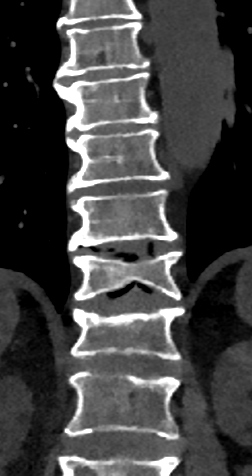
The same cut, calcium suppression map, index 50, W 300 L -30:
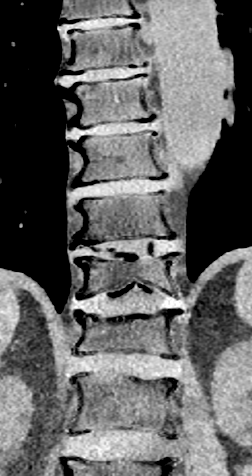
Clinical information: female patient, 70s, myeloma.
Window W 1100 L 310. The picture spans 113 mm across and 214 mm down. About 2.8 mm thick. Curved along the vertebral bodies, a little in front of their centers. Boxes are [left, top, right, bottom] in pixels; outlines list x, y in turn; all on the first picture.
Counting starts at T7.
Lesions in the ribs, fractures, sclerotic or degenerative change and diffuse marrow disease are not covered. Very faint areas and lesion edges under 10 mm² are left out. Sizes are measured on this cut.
First image: coronal CT reformat of the spine, 40 keV virtual monoenergetic image; non-contrast, dual-layer spectral CT.
The image shows T7 to L3.
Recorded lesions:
[{"label": "focal osteolytic lesion", "size": "5 mm", "location": "[96, 52, 103, 62]"},
{"label": "focal osteolytic lesion", "size": "7 mm", "location": "[129, 102, 138, 116]"},
{"label": "focal osteolytic lesion", "size": "14 mm", "location": "outline [144, 327, 150, 340, 150, 334, 156, 338, 160, 336, 162, 330, 163, 331, 164, 346, 162, 350, 155, 350, 152, 347, 148, 349, 147, 343, 142, 341, 142, 337, 139, 337, 139, 333]"},
{"label": "focal osteolytic lesion", "size": "partly shown", "location": "[73, 465, 97, 475]"}]